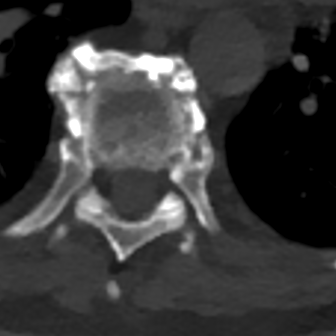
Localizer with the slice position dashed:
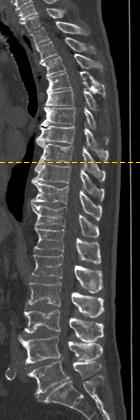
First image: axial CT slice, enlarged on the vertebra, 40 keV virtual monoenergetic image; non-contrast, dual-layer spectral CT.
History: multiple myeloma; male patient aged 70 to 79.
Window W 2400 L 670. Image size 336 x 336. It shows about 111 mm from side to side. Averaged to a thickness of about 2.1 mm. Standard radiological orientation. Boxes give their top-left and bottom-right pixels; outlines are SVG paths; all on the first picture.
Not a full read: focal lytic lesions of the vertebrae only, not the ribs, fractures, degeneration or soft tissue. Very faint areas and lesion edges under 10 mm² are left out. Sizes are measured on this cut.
The slice cuts parts of T8 and T9.
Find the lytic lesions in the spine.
No lytic lesion is recorded on this cut.